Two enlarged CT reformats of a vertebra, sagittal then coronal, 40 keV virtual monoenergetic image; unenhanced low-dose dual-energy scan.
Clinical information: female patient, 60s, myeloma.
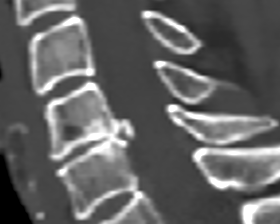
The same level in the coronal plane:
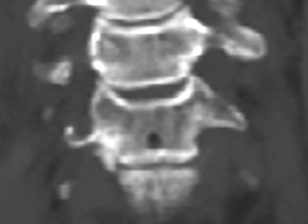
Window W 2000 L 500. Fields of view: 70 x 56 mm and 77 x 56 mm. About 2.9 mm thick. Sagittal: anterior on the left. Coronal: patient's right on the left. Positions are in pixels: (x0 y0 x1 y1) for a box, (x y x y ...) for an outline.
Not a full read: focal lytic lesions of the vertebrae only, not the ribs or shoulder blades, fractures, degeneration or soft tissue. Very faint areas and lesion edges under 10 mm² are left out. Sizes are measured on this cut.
Region: cervical and thoracic spine.
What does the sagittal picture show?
[{"label": "focal lytic lesion", "size": "5 by 4 mm", "location": "(64 122 82 140)"}]
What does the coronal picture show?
[{"label": "focal lytic lesion", "size": "5 by 4 mm", "location": "(147 130 163 148)"}]
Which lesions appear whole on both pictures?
Sagittal (64 122 82 140) matches coronal (147 130 163 148); AP 5 mm, transverse 4 mm, craniocaudal 5 mm.